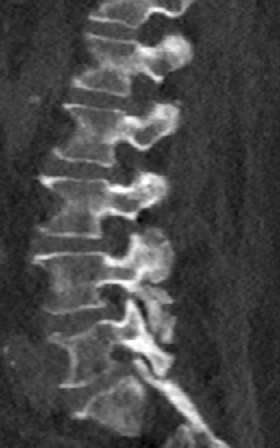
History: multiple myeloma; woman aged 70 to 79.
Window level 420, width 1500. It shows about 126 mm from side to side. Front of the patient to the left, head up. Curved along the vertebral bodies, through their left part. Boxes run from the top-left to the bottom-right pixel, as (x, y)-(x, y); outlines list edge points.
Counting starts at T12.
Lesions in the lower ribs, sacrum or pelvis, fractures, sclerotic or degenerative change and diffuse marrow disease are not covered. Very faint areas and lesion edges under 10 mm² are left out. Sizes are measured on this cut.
Sagittal CT reformat of the spine, conventional image; low-dose technique without contrast.
Levels shown: T12 to L5.
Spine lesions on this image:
[{"label": "lytic lesion", "size": "6 x 5 mm", "location": "(92, 363)-(102, 375)"},
{"label": "lytic lesion", "size": "8 x 4 mm", "location": "(97, 328)-(106, 343)"}]